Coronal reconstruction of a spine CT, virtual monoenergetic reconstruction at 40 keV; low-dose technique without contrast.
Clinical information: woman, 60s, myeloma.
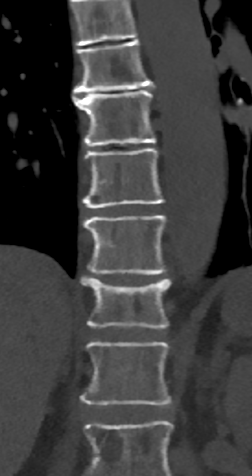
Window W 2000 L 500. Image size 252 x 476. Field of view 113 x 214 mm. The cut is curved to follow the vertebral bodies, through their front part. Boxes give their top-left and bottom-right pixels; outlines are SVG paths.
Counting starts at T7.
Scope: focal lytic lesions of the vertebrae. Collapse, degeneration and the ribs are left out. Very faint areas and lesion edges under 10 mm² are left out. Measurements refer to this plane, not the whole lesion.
Vertebrae in view: T7 to L2.
Spine lesions on this image:
- 1.1 x 0.6 cm focal osteolytic lesion, at x1=94 y1=6 x2=106 y2=30.
- 1.4 x 0.8 cm focal osteolytic lesion, at x1=111 y1=55 x2=132 y2=80.
- 0.5 x 0.2 cm focal osteolytic lesion, at x1=131 y1=122 x2=136 y2=132.
- 1.2 x 0.5 cm focal osteolytic lesion, at x1=109 y1=163 x2=121 y2=189.
- 1.0 x 0.5 cm focal osteolytic lesion, at x1=142 y1=224 x2=153 y2=245.
- 0.9 x 0.4 cm focal osteolytic lesion, at x1=133 y1=295 x2=142 y2=314.
- 1.8 x 1.1 cm focal osteolytic lesion, at x1=98 y1=431 x2=122 y2=471.
- 0.8 x 0.6 cm focal osteolytic lesion, at x1=140 y1=435 x2=152 y2=452.